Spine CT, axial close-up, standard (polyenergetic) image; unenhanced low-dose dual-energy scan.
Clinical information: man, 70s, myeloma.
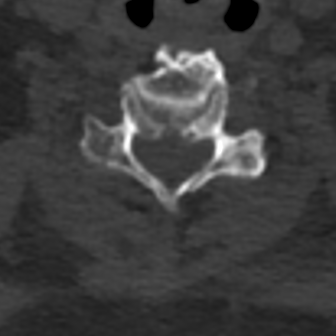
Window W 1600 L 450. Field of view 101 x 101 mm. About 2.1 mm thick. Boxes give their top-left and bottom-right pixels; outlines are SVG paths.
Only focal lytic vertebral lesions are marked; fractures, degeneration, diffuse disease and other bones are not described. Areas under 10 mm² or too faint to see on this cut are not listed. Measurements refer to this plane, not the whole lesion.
The slice lies in the cervical spine.
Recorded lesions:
- 11 x 5 mm focal osteolytic lesion, at x1=153 y1=74 x2=188 y2=90.